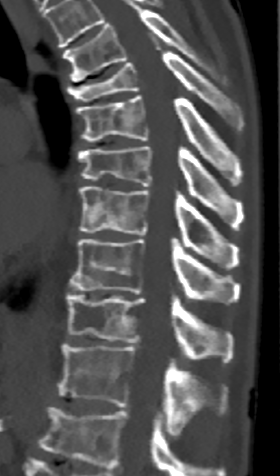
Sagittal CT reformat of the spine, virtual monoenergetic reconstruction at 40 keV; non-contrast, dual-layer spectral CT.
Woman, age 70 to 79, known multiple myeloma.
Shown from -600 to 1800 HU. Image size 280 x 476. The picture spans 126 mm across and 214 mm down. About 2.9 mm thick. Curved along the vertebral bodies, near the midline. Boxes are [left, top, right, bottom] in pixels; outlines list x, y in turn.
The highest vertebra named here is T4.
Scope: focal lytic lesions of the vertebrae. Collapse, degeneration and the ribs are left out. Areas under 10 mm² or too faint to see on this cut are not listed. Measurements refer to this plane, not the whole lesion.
Levels shown: T4 to L2.
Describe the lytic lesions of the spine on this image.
Focal osteolytic lesion, 1.4 x 0.8 cm, outline [59, 8, 61, 9, 58, 17, 59, 22, 62, 22, 68, 16, 71, 17, 69, 24, 75, 28, 69, 34, 64, 34, 59, 31, 49, 15, 49, 13, 55, 12]. Focal osteolytic lesion, partly shown, at [78, 0, 91, 11]. 0.6 x 0.4 cm focal osteolytic lesion, at [79, 54, 88, 64]. 0.9 x 0.7 cm focal osteolytic lesion, at [105, 41, 119, 60]. 0.5 x 0.4 cm focal osteolytic lesion, at [113, 116, 121, 127]. 1.0 x 0.7 cm focal osteolytic lesion, at [92, 155, 112, 170]. 0.8 x 0.6 cm focal osteolytic lesion, at [122, 153, 136, 169]. Focal osteolytic lesion, 0.4 x 0.3 cm, at [138, 171, 145, 179]. 2.0 x 0.5 cm focal osteolytic lesion, in 2 parts (size of the first), outline [137, 243, 140, 244, 138, 251, 142, 257, 142, 261, 136, 272, 138, 280, 136, 285, 133, 286, 128, 279, 133, 274, 133, 246] and [83, 246, 99, 274]. 1.7 x 1.2 cm focal osteolytic lesion, at [74, 303, 110, 330]. Focal osteolytic lesion, 0.9 x 0.6 cm, in 2 parts (size of the first), [96, 435, 108, 454] and [52, 432, 59, 443].
Total: eleven focal osteolytic lesions.